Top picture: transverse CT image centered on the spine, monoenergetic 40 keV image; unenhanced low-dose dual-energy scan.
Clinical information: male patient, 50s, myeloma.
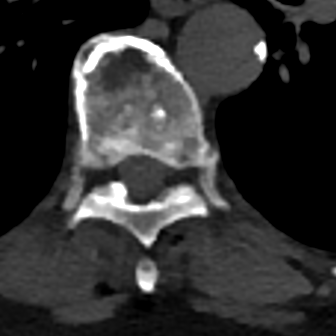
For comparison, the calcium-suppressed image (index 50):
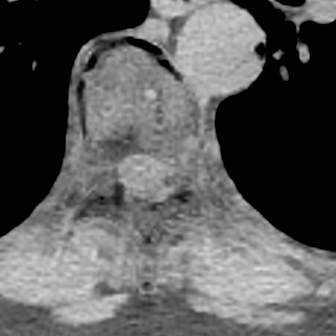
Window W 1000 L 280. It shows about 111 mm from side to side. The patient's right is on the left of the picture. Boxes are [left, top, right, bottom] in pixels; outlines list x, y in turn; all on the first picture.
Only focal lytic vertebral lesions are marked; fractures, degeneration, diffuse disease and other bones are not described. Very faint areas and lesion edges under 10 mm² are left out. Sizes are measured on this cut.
Thoracic spine.
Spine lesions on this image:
Focal lytic lesion, 1.8 x 1.2 cm, at [100, 48, 150, 92].
Total: one focal lytic lesion.